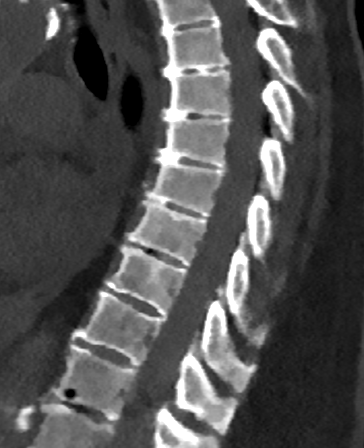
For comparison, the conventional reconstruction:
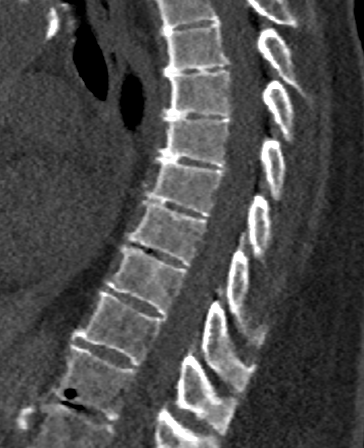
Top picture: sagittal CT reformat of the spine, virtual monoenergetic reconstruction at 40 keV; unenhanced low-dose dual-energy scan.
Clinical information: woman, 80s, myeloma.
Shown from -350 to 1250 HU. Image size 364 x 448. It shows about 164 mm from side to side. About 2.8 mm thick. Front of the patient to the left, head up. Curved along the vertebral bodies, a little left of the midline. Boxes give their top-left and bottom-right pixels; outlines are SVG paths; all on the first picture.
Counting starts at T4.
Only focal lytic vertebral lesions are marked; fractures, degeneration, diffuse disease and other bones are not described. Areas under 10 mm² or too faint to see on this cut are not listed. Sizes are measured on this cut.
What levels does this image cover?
The image shows T4 to L1.
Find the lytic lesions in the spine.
No lytic lesion is recorded on this cut.